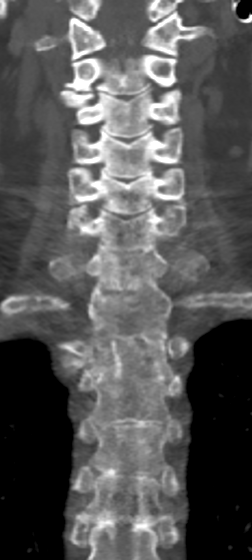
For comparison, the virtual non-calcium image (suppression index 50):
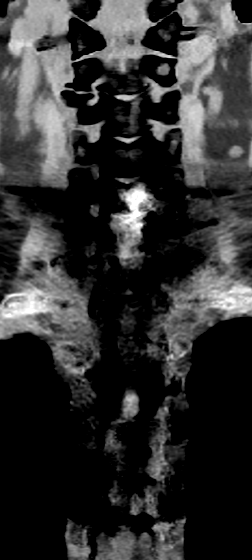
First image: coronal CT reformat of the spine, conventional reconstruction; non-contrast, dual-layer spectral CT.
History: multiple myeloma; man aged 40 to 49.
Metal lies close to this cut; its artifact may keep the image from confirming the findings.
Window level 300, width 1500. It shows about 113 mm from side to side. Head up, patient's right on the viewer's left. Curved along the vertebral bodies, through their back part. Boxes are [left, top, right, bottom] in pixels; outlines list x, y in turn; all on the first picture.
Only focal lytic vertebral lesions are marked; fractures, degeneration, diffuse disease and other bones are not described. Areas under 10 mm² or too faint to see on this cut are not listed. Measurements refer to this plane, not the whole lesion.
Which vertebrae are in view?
The image shows C1 to T6.
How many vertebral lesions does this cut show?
One focal lytic lesion.
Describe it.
Focal lytic lesion, 8 x 6 mm, at [123, 194, 140, 207].